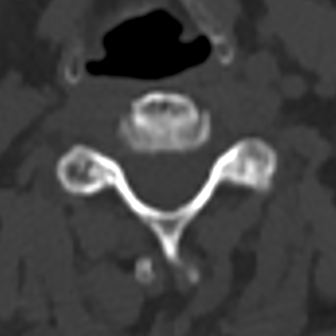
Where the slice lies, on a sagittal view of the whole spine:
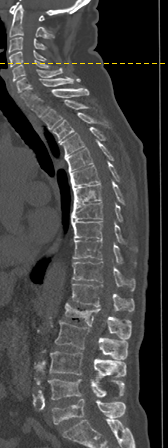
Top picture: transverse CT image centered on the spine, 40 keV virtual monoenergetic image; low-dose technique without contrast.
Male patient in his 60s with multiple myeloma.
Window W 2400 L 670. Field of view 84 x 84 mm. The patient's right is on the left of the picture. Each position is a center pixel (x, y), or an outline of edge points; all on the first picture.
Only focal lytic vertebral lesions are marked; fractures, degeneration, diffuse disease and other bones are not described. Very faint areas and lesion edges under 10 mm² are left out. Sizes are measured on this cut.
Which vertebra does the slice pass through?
The slice cuts parts of C4 and C5.
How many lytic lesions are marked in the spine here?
No lytic lesion is recorded on this cut.